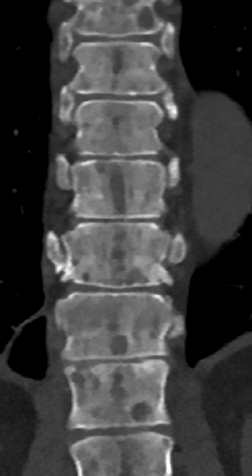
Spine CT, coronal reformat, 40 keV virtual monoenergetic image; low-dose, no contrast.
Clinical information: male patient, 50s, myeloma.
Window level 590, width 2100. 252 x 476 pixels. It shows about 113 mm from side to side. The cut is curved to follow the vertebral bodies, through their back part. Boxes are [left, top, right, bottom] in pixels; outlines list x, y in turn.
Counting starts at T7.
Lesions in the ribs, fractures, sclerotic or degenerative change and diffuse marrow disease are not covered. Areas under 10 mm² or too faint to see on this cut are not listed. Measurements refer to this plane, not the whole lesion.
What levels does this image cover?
The image shows T7 to L2.
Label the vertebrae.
T7: [72, 0, 161, 36]; T8: [70, 41, 164, 93]; T9: [74, 99, 163, 154]; T10: [72, 160, 165, 217]; T11: [61, 223, 171, 287]; T12: [55, 292, 173, 360]; L1: [64, 360, 169, 428]; L2: [70, 432, 173, 475]
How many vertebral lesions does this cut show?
Eight osteolytic lesions.
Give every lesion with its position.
Partly shown osteolytic lesion, at [124, 0, 138, 5].
9 x 7 mm osteolytic lesion, at [138, 7, 153, 27].
10 x 4 mm osteolytic lesion, at [113, 51, 122, 72].
19 x 7 mm osteolytic lesion, at [109, 171, 125, 213].
7 x 3 mm osteolytic lesion, at [113, 232, 126, 241].
9 x 6 mm osteolytic lesion, at [70, 371, 85, 388].
10 x 8 mm osteolytic lesion, at [129, 402, 150, 421].
Partly shown osteolytic lesion, at [119, 455, 132, 475].